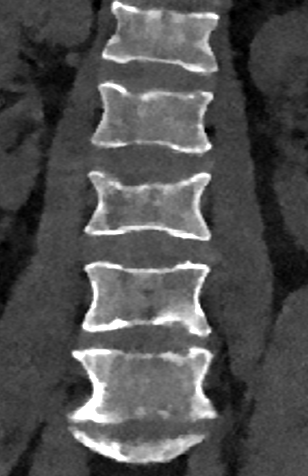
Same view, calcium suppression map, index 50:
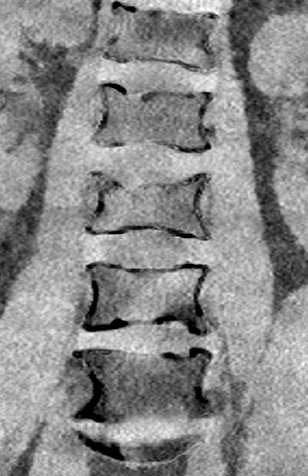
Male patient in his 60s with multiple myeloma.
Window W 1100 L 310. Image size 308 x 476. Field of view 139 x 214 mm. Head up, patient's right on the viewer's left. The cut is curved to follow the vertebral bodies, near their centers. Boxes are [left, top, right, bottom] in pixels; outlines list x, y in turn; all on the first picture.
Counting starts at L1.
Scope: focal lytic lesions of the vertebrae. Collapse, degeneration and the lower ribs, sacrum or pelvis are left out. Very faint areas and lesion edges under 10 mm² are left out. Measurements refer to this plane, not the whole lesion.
Top picture: coronal reconstruction of a spine CT, 40 keV virtual monoenergetic image; low-dose, no contrast.
The image shows L1 to L5.
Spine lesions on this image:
- 8 mm focal osteolytic lesion, at [117, 273, 133, 286].
- 9 mm focal osteolytic lesion, at [139, 306, 158, 318].
- 19 mm focal osteolytic lesion, at [162, 269, 201, 289].